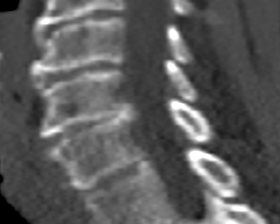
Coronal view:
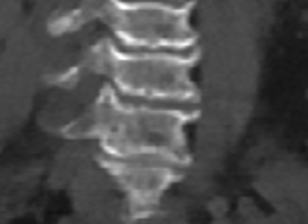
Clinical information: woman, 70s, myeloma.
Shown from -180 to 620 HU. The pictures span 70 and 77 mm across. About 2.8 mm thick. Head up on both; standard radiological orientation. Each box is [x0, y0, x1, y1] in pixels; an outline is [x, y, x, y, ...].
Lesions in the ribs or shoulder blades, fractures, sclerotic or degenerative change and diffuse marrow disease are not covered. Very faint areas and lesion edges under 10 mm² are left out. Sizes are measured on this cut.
Sagittal and coronal CT close-ups of one vertebra, monoenergetic 80 keV image; unenhanced low-dose dual-energy scan.
The pictures show the cervical and thoracic spine.
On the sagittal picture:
[{"label": "focal lytic lesion", "size": "0.4 x 0.3 cm", "location": "[61, 101, 77, 114]"}]
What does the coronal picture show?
[{"label": "focal lytic lesion", "size": "0.6 x 0.3 cm", "location": "[142, 130, 164, 145]"}]
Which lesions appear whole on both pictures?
Sagittal [61, 101, 77, 114] matches coronal [142, 130, 164, 145].